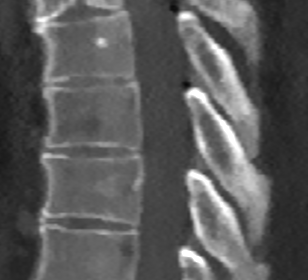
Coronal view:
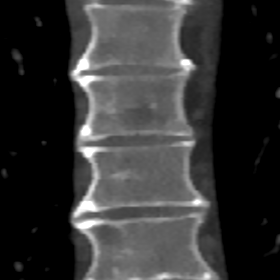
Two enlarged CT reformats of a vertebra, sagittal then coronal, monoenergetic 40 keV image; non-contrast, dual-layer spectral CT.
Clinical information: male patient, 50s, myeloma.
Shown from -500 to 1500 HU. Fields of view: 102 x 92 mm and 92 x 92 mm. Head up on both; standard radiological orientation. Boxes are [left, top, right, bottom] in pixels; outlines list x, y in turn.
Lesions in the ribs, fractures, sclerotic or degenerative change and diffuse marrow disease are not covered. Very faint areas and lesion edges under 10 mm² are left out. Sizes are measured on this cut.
Region: thoracic spine.
The pictures are centered on T7. Neighbors in view: T5, T6, T8 and T9.
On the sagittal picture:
Partly visible lytic lesion, at [46, 0, 59, 12]. Lytic lesion, 8 x 6 mm, at [76, 116, 99, 135]. Lytic lesion, 7 x 4 mm, at [120, 235, 133, 255].
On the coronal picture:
Lytic lesion, 10 x 6 mm, at [123, 105, 153, 124]. Lytic lesion, 10 x 6 mm, at [95, 225, 123, 244].
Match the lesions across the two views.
The lesion at [76, 116, 99, 135] (sagittal) is the one at [123, 105, 153, 124] (coronal): 8 mm front to back, 10 mm side to side, 6 mm tall.